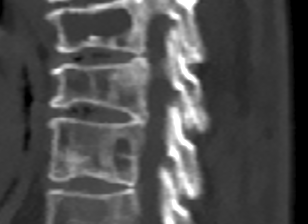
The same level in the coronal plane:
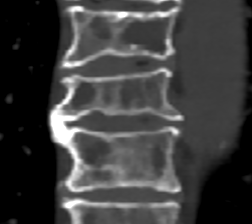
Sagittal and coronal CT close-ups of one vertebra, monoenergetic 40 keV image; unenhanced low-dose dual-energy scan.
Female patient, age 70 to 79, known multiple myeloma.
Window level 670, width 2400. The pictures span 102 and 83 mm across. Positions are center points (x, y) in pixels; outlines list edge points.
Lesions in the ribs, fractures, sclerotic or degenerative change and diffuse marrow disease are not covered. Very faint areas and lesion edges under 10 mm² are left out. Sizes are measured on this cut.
The pictures show the thoracic spine.
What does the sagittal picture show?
| Finding | Size | Location |
|---|---|---|
| lytic lesion | 23 x 12 mm | center (95, 27) |
| lytic lesion | 9 x 7 mm | seen as 3 separate areas, of which the first was measured, center (77, 82), center (102, 84) and center (126, 98) |
| lytic lesion | 11 x 5 mm | center (122, 154) |
| lytic lesion | partly visible | center (61, 213) |
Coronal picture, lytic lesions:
| Finding | Size | Location |
|---|---|---|
| lytic lesion | 18 x 12 mm | seen as 2 separate areas, of which the first was measured, center (143, 34) and center (99, 28) |
| lytic lesion | 10 x 7 mm | center (82, 96) |
| lytic lesion | 14 x 10 mm | center (140, 92) |
| lytic lesion | 12 x 9 mm | seen as 2 separate areas, of which the first was measured, center (93, 149) and center (102, 176) |
| lytic lesion | 10 x 5 mm | center (158, 159) |
| lytic lesion | partly visible | center (90, 215) |
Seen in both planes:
The lesion at center (122, 154) (sagittal) is the one at center (158, 159) (coronal): 5 mm front to back, 5 mm side to side, 11 mm tall.